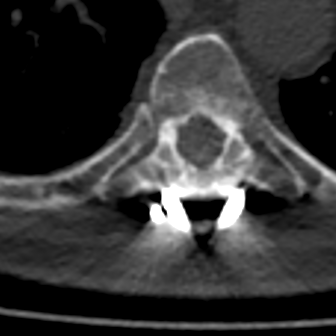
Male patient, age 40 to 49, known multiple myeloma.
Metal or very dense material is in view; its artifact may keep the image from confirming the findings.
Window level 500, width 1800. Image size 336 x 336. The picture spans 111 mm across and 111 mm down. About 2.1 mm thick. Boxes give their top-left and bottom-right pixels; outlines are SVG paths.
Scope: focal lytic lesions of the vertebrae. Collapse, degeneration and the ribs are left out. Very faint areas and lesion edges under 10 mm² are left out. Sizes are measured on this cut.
Axial CT of the spine, zoomed in, standard (polyenergetic) image; low-dose, no contrast.
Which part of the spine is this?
Thoracic spine.
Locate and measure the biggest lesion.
No lytic lesion is recorded on this cut.